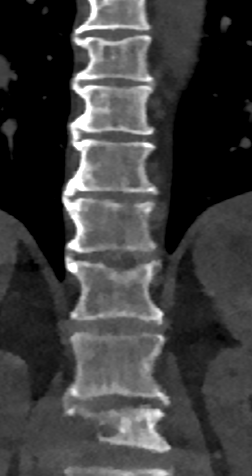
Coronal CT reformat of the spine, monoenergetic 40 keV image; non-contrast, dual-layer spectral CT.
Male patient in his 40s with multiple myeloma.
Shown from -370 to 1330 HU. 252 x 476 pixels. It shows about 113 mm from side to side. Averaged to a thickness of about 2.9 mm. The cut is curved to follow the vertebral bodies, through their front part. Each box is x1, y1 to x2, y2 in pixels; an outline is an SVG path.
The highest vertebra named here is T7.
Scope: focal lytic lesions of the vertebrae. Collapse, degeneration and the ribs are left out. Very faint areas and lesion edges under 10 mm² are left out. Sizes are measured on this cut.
Vertebrae in view: T7 to L3.
Levels:
T7: x1=75 y1=0 x2=150 y2=32
T8: x1=75 y1=36 x2=152 y2=80
T9: x1=71 y1=86 x2=152 y2=133
T10: x1=64 y1=140 x2=156 y2=194
T11: x1=64 y1=198 x2=155 y2=251
T12: x1=67 y1=261 x2=163 y2=321
L1: x1=69 y1=333 x2=165 y2=400
L2: x1=69 y1=408 x2=170 y2=451
L3: x1=65 y1=468 x2=170 y2=475
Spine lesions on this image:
- 8 by 4 mm focal lytic lesion, at x1=110 y1=94 x2=128 y2=104.
- 8 by 5 mm focal lytic lesion, at x1=128 y1=171 x2=139 y2=186.
- 18 by 6 mm focal lytic lesion, at x1=86 y1=232 x2=124 y2=245.
- 21 by 10 mm focal lytic lesion, outline M76 414L84 419L89 418L97 420L100 425L109 423L113 425L117 432L111 436H102L98 432L95 440L82 439L80 438L82 429L74 419Z.